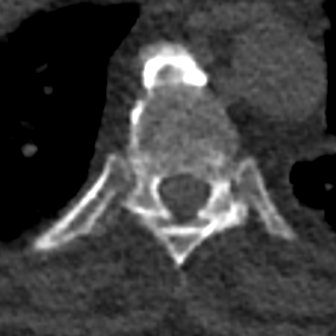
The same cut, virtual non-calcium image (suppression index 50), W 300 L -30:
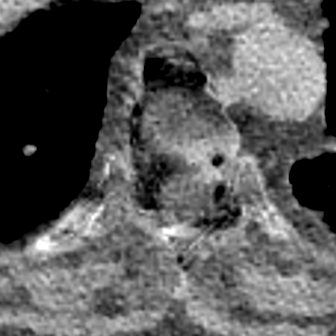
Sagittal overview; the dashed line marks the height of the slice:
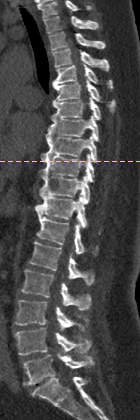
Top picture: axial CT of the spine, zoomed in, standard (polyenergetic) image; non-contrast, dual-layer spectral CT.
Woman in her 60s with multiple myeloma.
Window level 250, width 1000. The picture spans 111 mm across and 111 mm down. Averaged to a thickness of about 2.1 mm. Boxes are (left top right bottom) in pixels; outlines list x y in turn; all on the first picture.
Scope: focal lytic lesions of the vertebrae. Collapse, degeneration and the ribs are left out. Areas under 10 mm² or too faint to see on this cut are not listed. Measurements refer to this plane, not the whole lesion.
The slice cuts parts of T8 and T9.
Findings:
No lytic lesion was outlined on this cut.